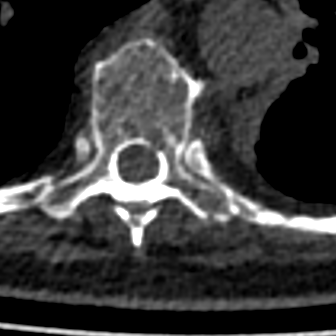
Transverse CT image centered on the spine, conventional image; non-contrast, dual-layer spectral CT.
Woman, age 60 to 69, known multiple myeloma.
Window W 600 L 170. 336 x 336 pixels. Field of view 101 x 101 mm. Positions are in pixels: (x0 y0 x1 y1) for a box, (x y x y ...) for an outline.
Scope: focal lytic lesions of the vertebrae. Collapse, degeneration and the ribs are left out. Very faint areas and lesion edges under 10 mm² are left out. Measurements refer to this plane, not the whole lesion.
Thoracic spine.
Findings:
[{"label": "lytic lesion", "size": "7 by 5 mm", "location": "(147 128 165 150)"},
{"label": "lytic lesion", "size": "10 by 8 mm", "location": "(156 77 187 102)"}]